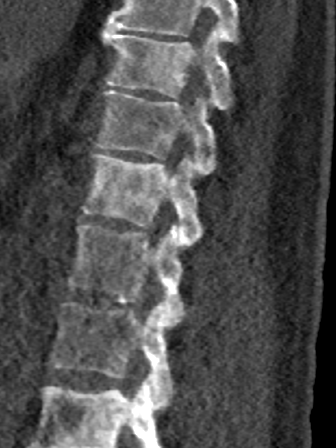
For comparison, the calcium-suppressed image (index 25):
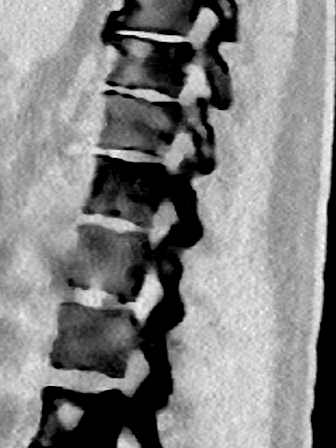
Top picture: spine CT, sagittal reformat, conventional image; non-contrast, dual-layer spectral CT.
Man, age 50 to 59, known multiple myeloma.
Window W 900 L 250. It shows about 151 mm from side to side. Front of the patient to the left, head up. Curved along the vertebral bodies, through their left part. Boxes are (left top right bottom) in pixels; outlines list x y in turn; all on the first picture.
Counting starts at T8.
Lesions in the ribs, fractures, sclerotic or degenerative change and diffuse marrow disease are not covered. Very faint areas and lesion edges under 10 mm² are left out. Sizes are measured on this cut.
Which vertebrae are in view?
Vertebrae in view: T8 to L2.
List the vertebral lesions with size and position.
5 by 3 mm focal lytic lesion, at (134 50 144 58).
9 by 5 mm focal lytic lesion, at (90 270 100 289).
Partly shown focal lytic lesion, outline (65 400 71 406 75 406 83 412 76 425 71 429 68 429 59 420 56 420 54 433 48 436 50 445 48 447 43 447 40 444 40 439 43 436 47 425 47 418 56 415); mean about 60 HU.